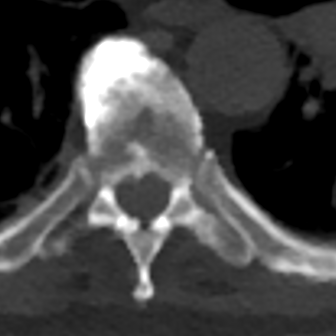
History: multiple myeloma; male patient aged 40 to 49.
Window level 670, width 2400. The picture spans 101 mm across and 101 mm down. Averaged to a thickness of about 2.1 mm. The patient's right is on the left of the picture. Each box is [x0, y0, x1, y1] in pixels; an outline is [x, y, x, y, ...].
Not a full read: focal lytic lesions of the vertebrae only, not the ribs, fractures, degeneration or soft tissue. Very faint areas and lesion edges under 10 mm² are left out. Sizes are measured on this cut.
Spine CT, axial close-up, monoenergetic 40 keV image; unenhanced low-dose dual-energy scan.
Region: thoracic spine.
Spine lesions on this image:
No lytic lesion was outlined on this cut.